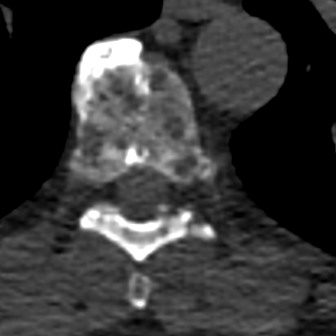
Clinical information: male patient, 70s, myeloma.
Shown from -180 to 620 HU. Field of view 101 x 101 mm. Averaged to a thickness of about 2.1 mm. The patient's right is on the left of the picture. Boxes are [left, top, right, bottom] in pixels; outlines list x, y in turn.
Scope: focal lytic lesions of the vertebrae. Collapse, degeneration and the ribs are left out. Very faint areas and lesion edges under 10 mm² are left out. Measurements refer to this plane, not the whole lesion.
Spine CT, axial close-up, conventional reconstruction; unenhanced low-dose dual-energy scan.
Thoracic spine.
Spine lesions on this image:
13 mm focal osteolytic lesion, outline [85, 124, 94, 124, 98, 130, 105, 131, 93, 165, 80, 146]. 11 mm focal osteolytic lesion, outline [116, 79, 141, 99, 137, 109, 127, 109, 125, 101, 111, 90]. 6 mm focal osteolytic lesion, at [152, 72, 164, 90]. 8 mm focal osteolytic lesion, outline [167, 117, 180, 119, 183, 124, 183, 135, 180, 138, 174, 139, 165, 131]. 8 mm focal osteolytic lesion, outline [186, 156, 196, 157, 196, 164, 189, 174, 181, 175, 176, 172, 175, 163].
In all, five focal osteolytic lesions on this image. The largest measures 13 mm.